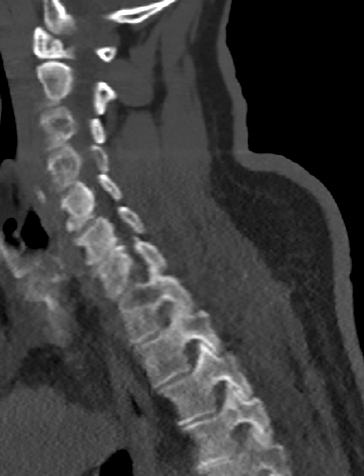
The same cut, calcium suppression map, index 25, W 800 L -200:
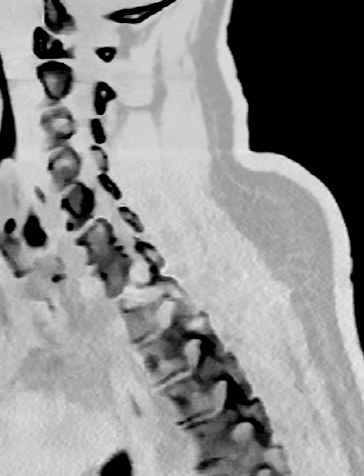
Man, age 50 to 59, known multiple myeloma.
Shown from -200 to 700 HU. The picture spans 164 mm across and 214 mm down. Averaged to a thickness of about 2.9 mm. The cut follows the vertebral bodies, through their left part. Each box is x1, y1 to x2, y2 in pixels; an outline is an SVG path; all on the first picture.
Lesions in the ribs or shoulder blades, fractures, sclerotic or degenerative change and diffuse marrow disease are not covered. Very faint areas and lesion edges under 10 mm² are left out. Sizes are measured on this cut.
Top picture: sagittal reconstruction of a spine CT, virtual monoenergetic reconstruction at 80 keV; non-contrast, dual-layer spectral CT.
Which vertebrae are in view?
The image shows C1 to T5.
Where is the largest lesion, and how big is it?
Osteolytic lesion, 11 x 7 mm, at x1=133 y1=287 x2=156 y2=304.
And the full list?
- Osteolytic lesion, 6 x 3 mm, at x1=53 y1=119 x2=65 y2=126.
- Osteolytic lesion, 11 x 7 mm, at x1=133 y1=287 x2=156 y2=304.
- Osteolytic lesion, 7 x 6 mm, at x1=159 y1=360 x2=174 y2=375.